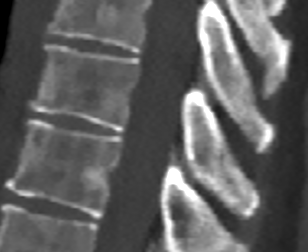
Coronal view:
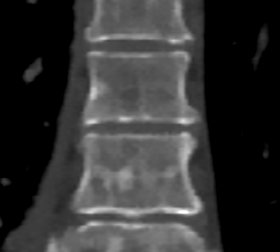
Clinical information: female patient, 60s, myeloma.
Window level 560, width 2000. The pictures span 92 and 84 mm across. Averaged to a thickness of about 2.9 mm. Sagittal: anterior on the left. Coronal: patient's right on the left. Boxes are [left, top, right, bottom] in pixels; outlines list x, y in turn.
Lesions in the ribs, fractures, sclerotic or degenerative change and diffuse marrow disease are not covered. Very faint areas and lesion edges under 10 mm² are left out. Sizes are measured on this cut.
Sagittal and coronal CT close-ups of one vertebra, 40 keV virtual monoenergetic image; low-dose technique without contrast.
Region: thoracic spine.
The pictures are centered on T9. Also in view: T7, T8, T10 and T11.
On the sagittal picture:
Osteolytic lesion, 6 mm, at [171, 206, 186, 221].
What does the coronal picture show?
Osteolytic lesion, 6 mm, at [120, 90, 138, 101].